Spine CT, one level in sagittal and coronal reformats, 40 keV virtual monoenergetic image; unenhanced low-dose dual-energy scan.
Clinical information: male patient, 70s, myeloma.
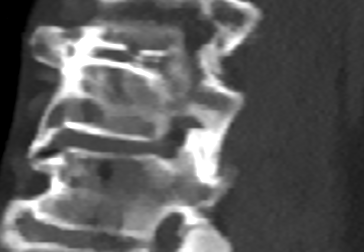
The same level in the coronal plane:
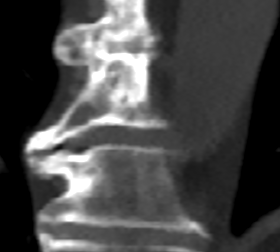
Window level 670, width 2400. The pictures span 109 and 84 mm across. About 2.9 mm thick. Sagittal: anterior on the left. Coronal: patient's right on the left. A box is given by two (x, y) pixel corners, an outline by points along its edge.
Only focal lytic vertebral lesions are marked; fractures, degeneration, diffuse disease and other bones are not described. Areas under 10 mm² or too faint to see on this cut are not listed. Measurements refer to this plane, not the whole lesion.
Thoracic spine.
Centered on T10. Neighbors in view: T9, T11 and T12.
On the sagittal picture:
Focal lytic lesion, 0.5 x 0.3 cm, at (84, 102)-(93, 119).
Focal lytic lesion, 0.7 x 0.5 cm, at (97, 160)-(112, 182).
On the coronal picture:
Focal lytic lesion, 0.9 x 0.5 cm, at (69, 103)-(94, 125).